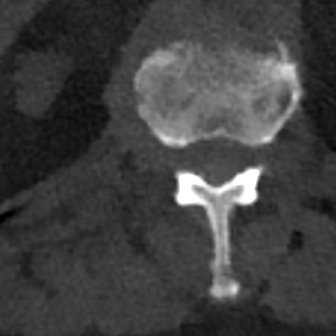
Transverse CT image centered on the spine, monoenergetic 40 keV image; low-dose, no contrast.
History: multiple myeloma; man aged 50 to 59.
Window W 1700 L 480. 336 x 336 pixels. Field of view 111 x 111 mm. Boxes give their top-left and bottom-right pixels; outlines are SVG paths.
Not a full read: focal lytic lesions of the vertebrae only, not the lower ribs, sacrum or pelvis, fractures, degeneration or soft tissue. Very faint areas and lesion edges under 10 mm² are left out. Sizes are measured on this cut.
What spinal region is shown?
Region: lumbar spine.
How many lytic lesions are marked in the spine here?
One focal osteolytic lesion.
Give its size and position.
- Focal osteolytic lesion, 6 x 4 mm, at x1=278 y1=96 x2=289 y2=111.